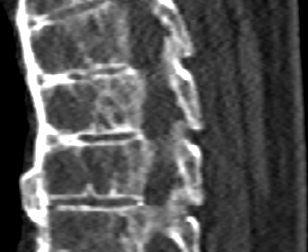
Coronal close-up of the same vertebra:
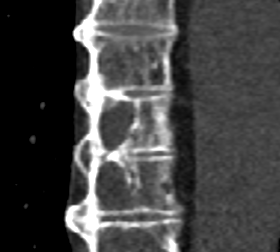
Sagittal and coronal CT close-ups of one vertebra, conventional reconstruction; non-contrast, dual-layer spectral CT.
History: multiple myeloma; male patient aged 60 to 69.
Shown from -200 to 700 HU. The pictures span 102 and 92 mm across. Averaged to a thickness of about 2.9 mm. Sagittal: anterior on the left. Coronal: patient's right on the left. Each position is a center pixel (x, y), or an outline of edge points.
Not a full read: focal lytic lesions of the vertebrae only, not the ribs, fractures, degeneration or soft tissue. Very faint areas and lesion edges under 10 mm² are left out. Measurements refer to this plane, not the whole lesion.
Thoracic spine.
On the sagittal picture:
Focal lytic lesion, partly shown, at center (44, 6). Focal lytic lesion, 17 by 13 mm, outline (48, 25) (53, 26) (74, 43) (80, 59) (76, 68) (66, 59) (66, 50) (63, 47) (59, 48) (58, 53) (51, 54) (56, 64) (53, 71) (43, 66) (34, 51) (34, 41) (42, 36). Focal lytic lesion, 18 by 14 mm, at center (71, 107). 23 by 15 mm focal lytic lesion, in 2 parts (size of the first), center (76, 171) and center (117, 163). 18 by 11 mm focal lytic lesion, at center (77, 230).
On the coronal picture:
Partly shown focal lytic lesion, at center (161, 6). 6 by 4 mm focal lytic lesion, at center (155, 75). Focal lytic lesion, 17 by 10 mm, at center (117, 124). 9 by 3 mm focal lytic lesion, at center (148, 116). 16 by 11 mm focal lytic lesion, in 2 parts (size of the first), center (112, 186) and center (154, 184). Partly shown focal lytic lesion, at center (131, 240).
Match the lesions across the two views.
Sagittal center (71, 107) matches coronal center (117, 124); AP 16 mm, transverse 11 mm, craniocaudal 16 mm.